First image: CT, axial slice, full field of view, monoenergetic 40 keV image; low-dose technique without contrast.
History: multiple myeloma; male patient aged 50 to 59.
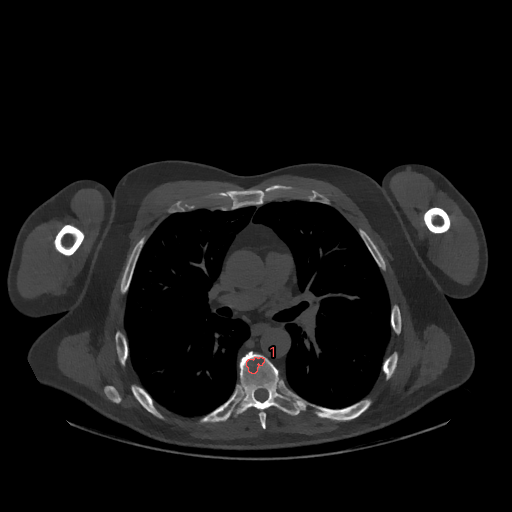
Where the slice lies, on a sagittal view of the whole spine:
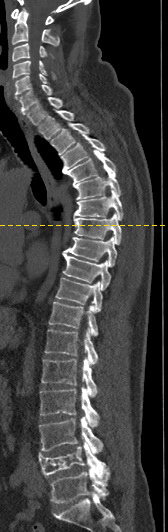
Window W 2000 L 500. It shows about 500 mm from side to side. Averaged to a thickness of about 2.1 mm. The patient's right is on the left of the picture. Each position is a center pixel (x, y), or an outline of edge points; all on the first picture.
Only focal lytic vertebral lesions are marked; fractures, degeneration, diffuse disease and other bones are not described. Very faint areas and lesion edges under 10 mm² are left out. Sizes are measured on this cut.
The slice cuts parts of T6 and T7.
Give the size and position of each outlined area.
1. Lytic lesion, 18 mm, at center (255, 365).